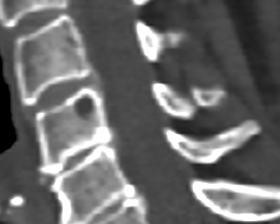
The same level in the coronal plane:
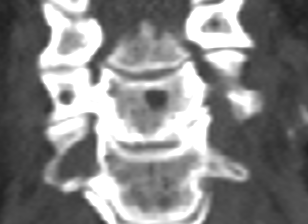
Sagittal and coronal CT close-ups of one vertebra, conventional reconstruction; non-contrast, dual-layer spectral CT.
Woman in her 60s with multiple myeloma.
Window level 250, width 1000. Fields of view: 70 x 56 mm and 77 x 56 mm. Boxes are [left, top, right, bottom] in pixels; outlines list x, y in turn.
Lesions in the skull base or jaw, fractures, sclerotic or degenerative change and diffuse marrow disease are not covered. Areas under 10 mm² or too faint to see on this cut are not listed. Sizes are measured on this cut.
Cervical spine.
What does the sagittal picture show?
Lytic lesion, 6 x 5 mm, at [74, 96, 92, 119].
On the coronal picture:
Lytic lesion, 6 x 6 mm, at [144, 88, 167, 111].
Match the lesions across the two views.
Sagittal [74, 96, 92, 119] matches coronal [144, 88, 167, 111]; AP 5 mm, transverse 6 mm, craniocaudal 6 mm.